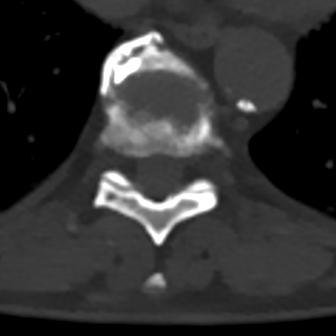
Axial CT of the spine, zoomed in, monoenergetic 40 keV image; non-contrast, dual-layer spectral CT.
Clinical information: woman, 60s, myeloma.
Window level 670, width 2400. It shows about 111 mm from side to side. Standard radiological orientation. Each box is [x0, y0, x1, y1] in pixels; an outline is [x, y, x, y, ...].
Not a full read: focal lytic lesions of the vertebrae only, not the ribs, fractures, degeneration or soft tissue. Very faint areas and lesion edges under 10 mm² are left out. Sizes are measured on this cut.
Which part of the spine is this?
Region: thoracic spine.
Levels in the slice: T9 and T10.
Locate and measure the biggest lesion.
No focal lytic lesion is marked on this image.